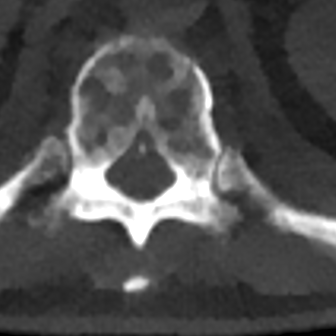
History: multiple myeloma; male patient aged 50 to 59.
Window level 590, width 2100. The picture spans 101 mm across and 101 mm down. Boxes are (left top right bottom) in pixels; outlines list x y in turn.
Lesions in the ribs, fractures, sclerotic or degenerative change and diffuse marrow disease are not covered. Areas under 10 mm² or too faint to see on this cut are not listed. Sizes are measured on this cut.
Axial CT of the spine, zoomed in, 40 keV virtual monoenergetic image; unenhanced low-dose dual-energy scan.
Thoracic spine.
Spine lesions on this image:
34 x 23 mm focal lytic lesion, in 2 parts (size of the first), outline (121 51 133 54 137 60 147 60 154 54 166 55 173 74 154 84 155 95 181 89 187 71 192 72 191 103 181 126 171 131 160 124 154 94 142 94 131 100 132 117 125 125 114 122 117 115 114 107 106 107 89 119 94 106 91 96 83 94 79 87 86 77 94 76 110 94 124 92 129 84 126 71 108 62 112 54) and (95 128 106 145).
Summary: one focal lytic lesion.